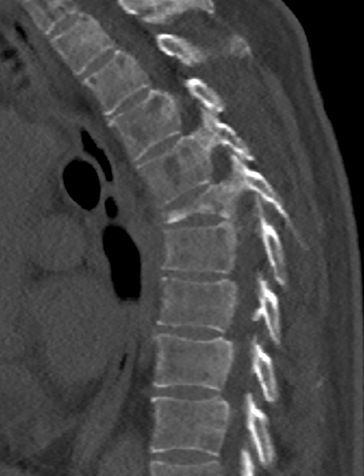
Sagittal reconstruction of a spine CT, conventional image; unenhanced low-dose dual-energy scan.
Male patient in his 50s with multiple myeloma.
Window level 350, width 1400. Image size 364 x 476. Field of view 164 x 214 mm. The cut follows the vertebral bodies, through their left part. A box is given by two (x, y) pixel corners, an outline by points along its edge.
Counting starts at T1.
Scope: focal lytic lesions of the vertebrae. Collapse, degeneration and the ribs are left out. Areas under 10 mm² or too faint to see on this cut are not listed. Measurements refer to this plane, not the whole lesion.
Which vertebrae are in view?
Vertebrae in view: T1 to T11.
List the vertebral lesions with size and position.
Lytic lesion, partly visible, at (38, 0)-(45, 8).
Lytic lesion, 4 by 3 mm, at (107, 97)-(114, 106).
Lytic lesion, 10 by 6 mm, at (131, 125)-(147, 143).
Lytic lesion, 10 by 6 mm, at (148, 97)-(160, 118).
Lytic lesion, 14 by 7 mm, at (163, 156)-(180, 185).
Lytic lesion, 4 by 3 mm, at (218, 260)-(225, 268).